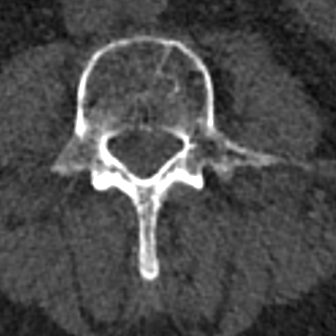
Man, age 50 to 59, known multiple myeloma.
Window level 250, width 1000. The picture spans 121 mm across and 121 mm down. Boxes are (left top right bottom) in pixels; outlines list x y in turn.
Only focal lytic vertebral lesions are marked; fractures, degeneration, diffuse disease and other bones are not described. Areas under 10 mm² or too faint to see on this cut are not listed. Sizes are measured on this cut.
Transverse CT image centered on the spine, standard (polyenergetic) image; low-dose, no contrast.
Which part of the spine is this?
Region: lumbar spine.
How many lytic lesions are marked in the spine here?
Two osteolytic lesions.
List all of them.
Osteolytic lesion, 7 x 4 mm, at (86 93 98 108).
Osteolytic lesion, 12 x 6 mm, outline (190 71 195 71 198 74 193 82 201 85 201 101 186 93 184 77).